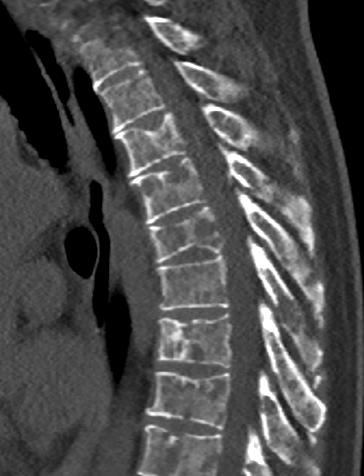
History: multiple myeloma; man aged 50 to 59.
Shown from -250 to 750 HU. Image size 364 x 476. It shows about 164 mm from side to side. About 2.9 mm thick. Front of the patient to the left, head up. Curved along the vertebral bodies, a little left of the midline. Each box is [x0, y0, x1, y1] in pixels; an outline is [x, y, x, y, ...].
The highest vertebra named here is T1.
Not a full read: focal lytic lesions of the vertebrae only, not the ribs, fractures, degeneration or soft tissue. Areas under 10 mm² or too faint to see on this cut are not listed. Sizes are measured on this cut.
Spine CT, sagittal reformat, standard (polyenergetic) image; low-dose technique without contrast.
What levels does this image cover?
Vertebrae in view: T1 to T10.
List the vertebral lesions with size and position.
Partly shown osteolytic lesion, outline [32, 0, 50, 0, 41, 2, 39, 7, 53, 5, 58, 0, 115, 0, 112, 13, 106, 15, 117, 20, 109, 21, 116, 22, 113, 29, 128, 36, 133, 43, 133, 47, 122, 46, 116, 52, 121, 54, 121, 59, 126, 55, 133, 56, 133, 61, 116, 68, 117, 61, 110, 55, 112, 50, 101, 37, 82, 41, 80, 35, 86, 31, 85, 26, 80, 26, 70, 36, 74, 52, 68, 53, 58, 46, 52, 33, 38, 22, 40, 20, 28, 12].
0.7 x 0.6 cm osteolytic lesion, at [147, 146, 159, 159].
0.9 x 0.7 cm osteolytic lesion, in 2 parts (size of the first), [170, 167, 188, 182] and [141, 180, 153, 194].
0.5 x 0.2 cm osteolytic lesion, at [167, 191, 177, 196].
1.2 x 0.8 cm osteolytic lesion, at [167, 225, 185, 250].
1.4 x 1.1 cm osteolytic lesion, at [195, 219, 220, 246].
0.7 x 0.5 cm osteolytic lesion, at [195, 292, 210, 302].
0.9 x 0.6 cm osteolytic lesion, in 2 parts (size of the first), [189, 343, 203, 360] and [164, 340, 172, 356].
0.7 x 0.4 cm osteolytic lesion, at [205, 324, 217, 336].
1.2 x 0.9 cm osteolytic lesion, in 2 parts (size of the first), [199, 380, 224, 399] and [184, 411, 191, 419].
Partly shown osteolytic lesion, at [154, 441, 181, 475].
1.0 x 0.5 cm osteolytic lesion, at [200, 455, 218, 471].